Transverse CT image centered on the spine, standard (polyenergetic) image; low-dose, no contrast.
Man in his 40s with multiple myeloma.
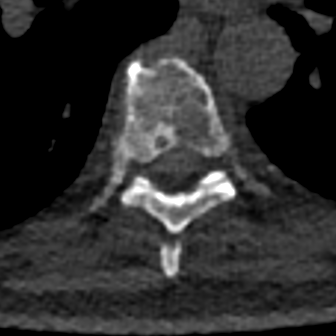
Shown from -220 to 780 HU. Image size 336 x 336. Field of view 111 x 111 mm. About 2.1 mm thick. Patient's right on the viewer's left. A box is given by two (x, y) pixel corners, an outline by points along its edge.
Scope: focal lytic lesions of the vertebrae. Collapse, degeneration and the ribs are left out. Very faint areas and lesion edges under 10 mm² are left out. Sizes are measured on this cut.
Thoracic spine.
The vertebra's cross-section is at (122, 56)-(236, 233).
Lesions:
20 by 14 mm focal osteolytic lesion, at (164, 90)-(207, 147).
Summary: one focal osteolytic lesion.